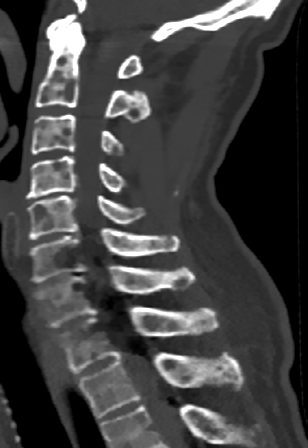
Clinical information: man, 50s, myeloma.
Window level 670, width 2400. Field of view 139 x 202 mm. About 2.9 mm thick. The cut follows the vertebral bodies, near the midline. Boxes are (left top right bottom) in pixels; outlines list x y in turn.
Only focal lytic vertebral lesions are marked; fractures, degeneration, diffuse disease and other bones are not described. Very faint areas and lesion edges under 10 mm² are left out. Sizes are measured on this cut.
Sagittal reconstruction of a spine CT, monoenergetic 40 keV image; low-dose, no contrast.
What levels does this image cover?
Levels shown: C1 to T3.
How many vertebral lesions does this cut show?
Nine focal osteolytic lesions.
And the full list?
- Focal osteolytic lesion, 15 by 9 mm, outline (54 71 59 71 60 75 65 80 72 79 74 81 73 97 71 100 68 100 64 95 59 93 65 90 66 84 52 78 54 76).
- Focal osteolytic lesion, 6 by 2 mm, at (54 136 66 144).
- Focal osteolytic lesion, 5 by 4 mm, at (54 162 62 170).
- Focal osteolytic lesion, 13 by 7 mm, at (33 204 53 229).
- Focal osteolytic lesion, 16 by 10 mm, at (46 246 77 270).
- Focal osteolytic lesion, 6 by 4 mm, at (41 297 53 307).
- Focal osteolytic lesion, 6 by 3 mm, at (61 304 73 311).
- Focal osteolytic lesion, 9 by 5 mm, at (72 283 88 297).
- Focal osteolytic lesion, 4 by 3 mm, at (90 324 97 332).